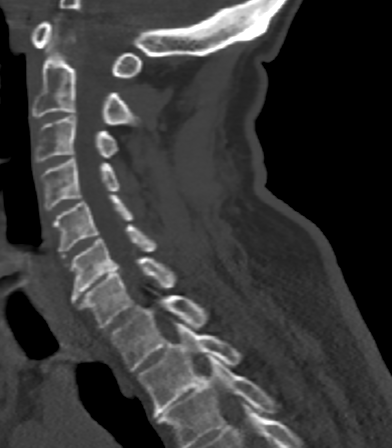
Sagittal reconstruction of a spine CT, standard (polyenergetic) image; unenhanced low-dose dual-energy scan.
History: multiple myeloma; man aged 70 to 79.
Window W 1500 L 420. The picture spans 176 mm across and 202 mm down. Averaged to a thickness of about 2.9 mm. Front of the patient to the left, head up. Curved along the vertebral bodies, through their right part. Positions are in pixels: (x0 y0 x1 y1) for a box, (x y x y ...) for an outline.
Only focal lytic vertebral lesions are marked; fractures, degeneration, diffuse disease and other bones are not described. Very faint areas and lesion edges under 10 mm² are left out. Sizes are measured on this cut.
Levels shown: C1 to T4.
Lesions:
- Lytic lesion, 18 x 8 mm, outline (50 73 57 73 58 77 55 89 51 96 55 105 44 109 39 104 39 101 50 90 50 84 48 82 48 75).
- Lytic lesion, 13 x 6 mm, at (42 127 55 154).